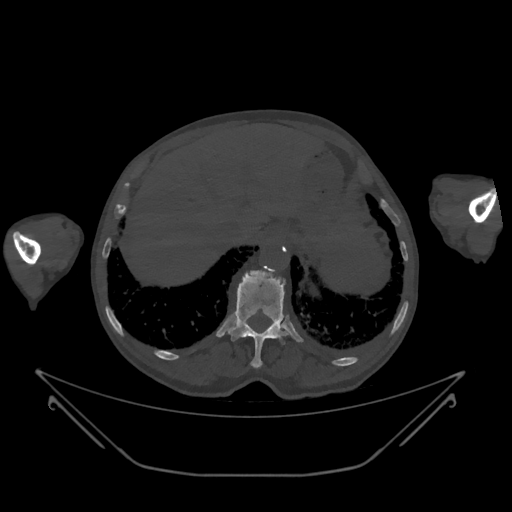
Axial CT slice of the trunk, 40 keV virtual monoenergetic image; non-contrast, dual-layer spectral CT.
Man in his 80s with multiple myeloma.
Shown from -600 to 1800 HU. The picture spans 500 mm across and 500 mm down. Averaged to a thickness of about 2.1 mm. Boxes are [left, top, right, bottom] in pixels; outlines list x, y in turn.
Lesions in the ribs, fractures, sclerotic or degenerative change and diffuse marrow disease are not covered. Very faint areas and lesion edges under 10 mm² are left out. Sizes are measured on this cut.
Thoracic spine.
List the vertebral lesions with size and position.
No lytic lesion is recorded on this cut.